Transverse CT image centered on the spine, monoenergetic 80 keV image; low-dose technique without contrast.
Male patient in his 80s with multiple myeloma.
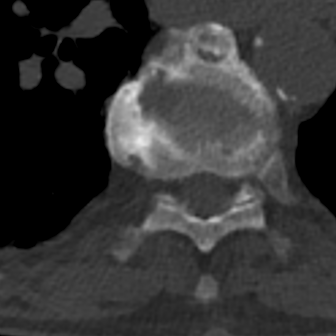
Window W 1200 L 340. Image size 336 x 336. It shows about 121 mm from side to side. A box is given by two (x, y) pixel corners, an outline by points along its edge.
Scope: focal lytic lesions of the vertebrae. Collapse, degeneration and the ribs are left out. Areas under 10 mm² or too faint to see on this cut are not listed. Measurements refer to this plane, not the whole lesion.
The slice lies in the thoracic spine.
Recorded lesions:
No lytic lesion was outlined on this cut.